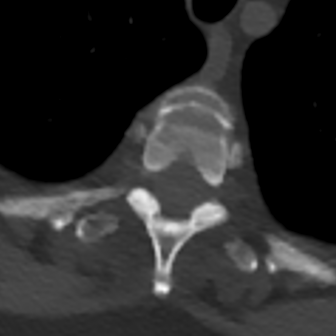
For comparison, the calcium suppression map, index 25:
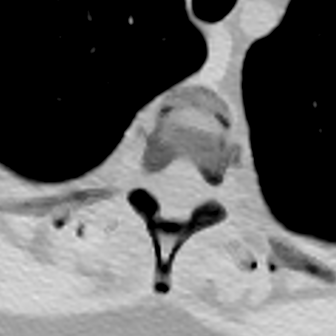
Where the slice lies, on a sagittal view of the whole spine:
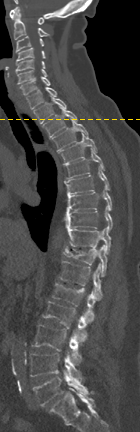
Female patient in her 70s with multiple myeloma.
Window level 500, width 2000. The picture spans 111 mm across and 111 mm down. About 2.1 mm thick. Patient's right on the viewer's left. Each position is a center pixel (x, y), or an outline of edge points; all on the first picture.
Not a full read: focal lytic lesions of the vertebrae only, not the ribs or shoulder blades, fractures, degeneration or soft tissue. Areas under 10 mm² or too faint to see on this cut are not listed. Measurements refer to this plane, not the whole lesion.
First image: axial CT slice, enlarged on the vertebra, monoenergetic 40 keV image; unenhanced low-dose dual-energy scan.
Levels in the slice: T2, T3 and T4.
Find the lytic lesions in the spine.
No lytic lesion was outlined on this cut.